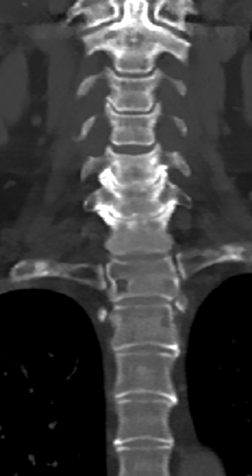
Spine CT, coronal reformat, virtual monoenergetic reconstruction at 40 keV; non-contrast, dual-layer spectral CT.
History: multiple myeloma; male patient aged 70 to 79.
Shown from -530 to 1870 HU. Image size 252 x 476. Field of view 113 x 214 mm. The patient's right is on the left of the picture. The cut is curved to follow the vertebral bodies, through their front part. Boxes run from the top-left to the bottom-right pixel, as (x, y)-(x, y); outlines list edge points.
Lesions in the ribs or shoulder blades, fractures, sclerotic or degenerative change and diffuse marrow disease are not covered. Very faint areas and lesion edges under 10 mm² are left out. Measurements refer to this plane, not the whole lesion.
The image shows C1 to T5.
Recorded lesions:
| Label | Size on this cut | Position |
|---|---|---|
| focal lytic lesion | 7 mm | (116, 279)-(127, 291) |
| focal lytic lesion | 7 mm | (161, 311)-(169, 326) |